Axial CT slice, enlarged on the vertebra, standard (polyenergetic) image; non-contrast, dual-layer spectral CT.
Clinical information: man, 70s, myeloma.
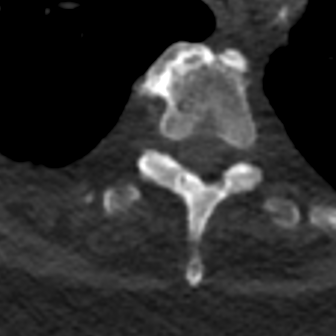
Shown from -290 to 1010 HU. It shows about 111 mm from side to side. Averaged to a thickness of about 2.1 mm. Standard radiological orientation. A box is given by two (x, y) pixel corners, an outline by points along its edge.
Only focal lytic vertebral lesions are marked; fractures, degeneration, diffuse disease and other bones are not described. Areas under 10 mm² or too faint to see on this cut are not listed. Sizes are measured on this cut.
Region: thoracic spine.
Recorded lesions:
No lytic lesion was outlined on this cut.